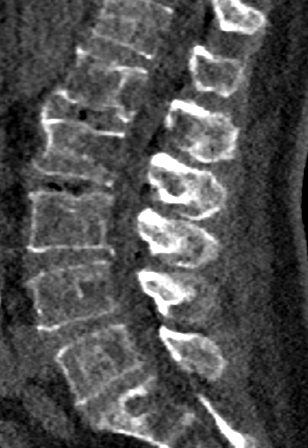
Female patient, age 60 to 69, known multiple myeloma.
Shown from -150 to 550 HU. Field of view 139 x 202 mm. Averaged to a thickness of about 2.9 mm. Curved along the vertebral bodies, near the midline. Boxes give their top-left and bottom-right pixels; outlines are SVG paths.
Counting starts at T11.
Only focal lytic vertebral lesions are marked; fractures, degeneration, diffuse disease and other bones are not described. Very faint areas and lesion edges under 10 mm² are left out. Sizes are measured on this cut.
Sagittal CT reformat of the spine, standard (polyenergetic) image; unenhanced low-dose dual-energy scan.
Vertebrae in view: T11 to L5.
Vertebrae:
T11: x1=211 y1=0 x2=265 y2=34
T12: x1=92 y1=0 x2=247 y2=96
L1: x1=57 y1=49 x2=236 y2=162
L2: x1=33 y1=111 x2=226 y2=219
L3: x1=27 y1=191 x2=217 y2=266
L4: x1=29 y1=261 x2=193 y2=330
L5: x1=56 y1=325 x2=223 y2=404
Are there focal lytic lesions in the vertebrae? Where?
| Finding | Size | Location |
|---|---|---|
| focal lytic lesion | 24 by 17 mm, attenuation near 50 HU | seen as 2 separate areas, of which the first was measured, outline M87 57L93 59L87 70L90 75L94 73L108 75L114 71L119 74L117 85L106 92L103 98H95L88 88L71 90L68 86L75 69Z and x1=118 y1=83 x2=141 y2=110 |
| focal lytic lesion | 21 by 15 mm, attenuation near 30 HU | x1=73 y1=134 x2=119 y2=170 |
| focal lytic lesion | 23 by 20 mm, attenuation near 50 HU | seen as 2 separate areas, of which the first was measured, outline M50 198H54V203L60 210L69 213L68 218L73 224L80 226V230L66 229L64 231L60 228L48 234V243L46 245L43 243L37 245L36 233L39 222L36 214L38 206L42 201Z and x1=89 y1=222 x2=99 y2=233 |
| focal lytic lesion | 20 by 17 mm, attenuation near 50 HU | seen as 2 separate areas, of which the first was measured, outline M39 283H45L48 286V290L53 298H63L68 292H73L77 300V303H73L68 309L63 307L54 308L52 310V318L55 322L52 324L45 322L46 319L42 311L44 308V300L40 297V290L38 288Z and x1=79 y1=281 x2=104 y2=301 |
| focal lytic lesion | 15 by 9 mm, attenuation near 40 HU | outline M115 333L119 334V344L125 356L121 365L118 364L115 358L103 351L105 343L112 340Z |